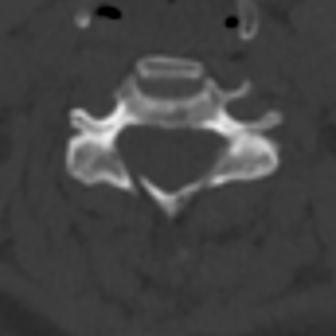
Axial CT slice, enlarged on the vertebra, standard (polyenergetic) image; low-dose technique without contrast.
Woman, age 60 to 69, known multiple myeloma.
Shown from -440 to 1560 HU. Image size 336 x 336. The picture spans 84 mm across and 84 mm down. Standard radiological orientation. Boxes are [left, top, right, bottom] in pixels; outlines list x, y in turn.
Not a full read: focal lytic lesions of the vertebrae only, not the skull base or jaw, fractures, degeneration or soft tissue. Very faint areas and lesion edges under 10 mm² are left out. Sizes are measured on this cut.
Region: cervical spine.
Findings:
No lytic lesion is recorded on this cut.